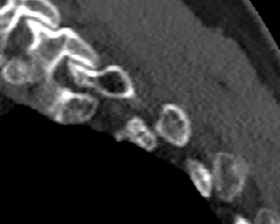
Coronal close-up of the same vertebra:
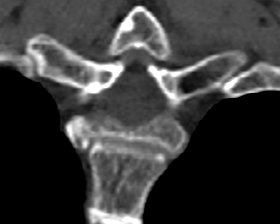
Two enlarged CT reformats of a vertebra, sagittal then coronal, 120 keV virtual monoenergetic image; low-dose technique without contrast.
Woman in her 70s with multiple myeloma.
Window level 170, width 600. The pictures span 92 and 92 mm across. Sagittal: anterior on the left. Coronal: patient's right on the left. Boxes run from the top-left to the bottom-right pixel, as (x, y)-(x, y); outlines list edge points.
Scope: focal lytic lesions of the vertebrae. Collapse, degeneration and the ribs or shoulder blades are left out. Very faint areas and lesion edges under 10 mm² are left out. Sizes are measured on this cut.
The pictures show the cervical and thoracic spine.
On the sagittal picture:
Lytic lesion, 8 mm, at (102, 73)-(123, 92).
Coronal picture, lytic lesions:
10 mm lytic lesion, at (182, 70)-(209, 92). Lytic lesion, 10 mm, at (109, 165)-(123, 193). Lytic lesion, 4 mm, at (117, 199)-(128, 208).
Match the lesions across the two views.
The lesion at (102, 73)-(123, 92) (sagittal) is the one at (182, 70)-(209, 92) (coronal).